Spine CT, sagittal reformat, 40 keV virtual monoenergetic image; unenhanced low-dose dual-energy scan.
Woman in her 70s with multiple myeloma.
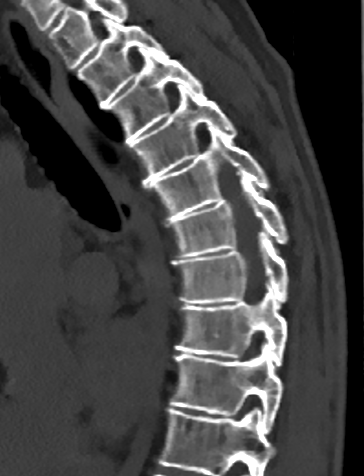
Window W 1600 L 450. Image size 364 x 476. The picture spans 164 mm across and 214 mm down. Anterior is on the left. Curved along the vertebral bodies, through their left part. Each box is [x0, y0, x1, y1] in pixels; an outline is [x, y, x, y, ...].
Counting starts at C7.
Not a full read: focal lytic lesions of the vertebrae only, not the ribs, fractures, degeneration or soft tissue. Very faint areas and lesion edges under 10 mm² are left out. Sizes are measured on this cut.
Levels shown: C7 to T10.
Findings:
Focal osteolytic lesion, 12 x 5 mm, at [57, 37, 77, 58]. 7 x 5 mm focal osteolytic lesion, in 2 parts (size of the first), [102, 77, 116, 88] and [93, 64, 102, 71]. Focal osteolytic lesion, 5 x 4 mm, at [110, 48, 118, 58]. 11 x 4 mm focal osteolytic lesion, at [131, 104, 144, 126]. 8 x 4 mm focal osteolytic lesion, at [186, 172, 196, 187]. Focal osteolytic lesion, 8 x 4 mm, at [218, 427, 226, 444].
In all, six focal osteolytic lesions on this image.